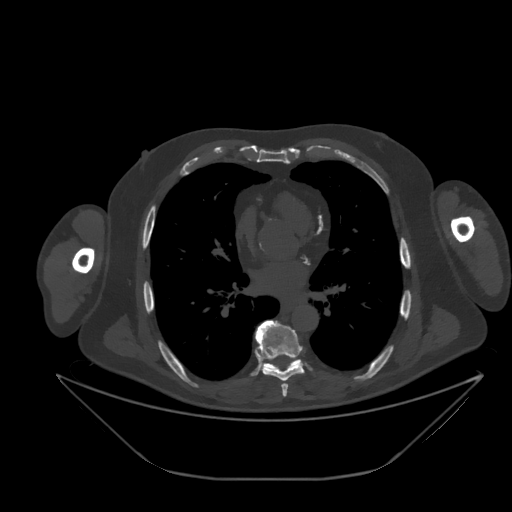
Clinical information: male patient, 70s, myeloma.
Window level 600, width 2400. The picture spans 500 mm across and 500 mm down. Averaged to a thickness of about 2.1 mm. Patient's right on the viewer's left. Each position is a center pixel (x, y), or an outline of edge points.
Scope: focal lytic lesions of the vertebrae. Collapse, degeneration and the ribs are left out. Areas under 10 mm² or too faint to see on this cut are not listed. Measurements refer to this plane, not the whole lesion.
Axial CT slice of the trunk, 40 keV virtual monoenergetic image; low-dose, no contrast.
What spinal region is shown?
The slice lies in the thoracic spine.
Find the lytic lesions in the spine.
No lytic lesion is recorded on this cut.